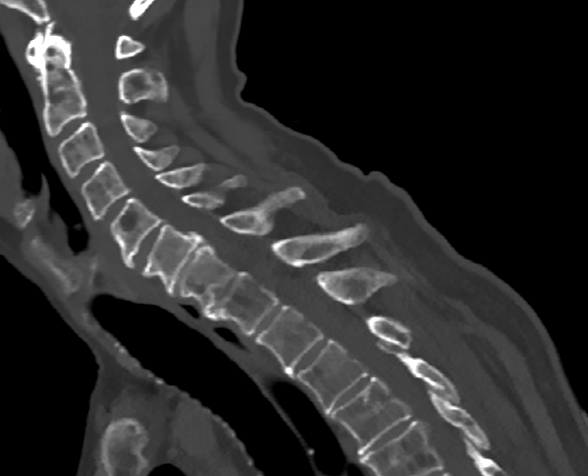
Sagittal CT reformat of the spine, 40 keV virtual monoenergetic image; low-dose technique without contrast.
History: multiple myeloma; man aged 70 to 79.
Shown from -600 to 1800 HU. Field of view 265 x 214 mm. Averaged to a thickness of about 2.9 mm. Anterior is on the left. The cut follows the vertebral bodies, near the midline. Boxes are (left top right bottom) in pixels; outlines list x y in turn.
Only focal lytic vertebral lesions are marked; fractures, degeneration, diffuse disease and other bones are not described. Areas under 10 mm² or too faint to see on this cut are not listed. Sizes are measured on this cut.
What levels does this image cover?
Vertebrae in view: C1 to T6.
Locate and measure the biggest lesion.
1.3 x 0.8 cm focal osteolytic lesion, at (306 368 331 391).
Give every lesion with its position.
1.2 x 0.7 cm focal osteolytic lesion, at (50 87 64 112).
0.6 x 0.5 cm focal osteolytic lesion, at (132 78 142 89).
0.9 x 0.5 cm focal osteolytic lesion, at (87 182 105 196).
1.0 x 0.7 cm focal osteolytic lesion, at (121 211 138 230).
0.5 x 0.3 cm focal osteolytic lesion, at (195 285 203 292).
0.9 x 0.4 cm focal osteolytic lesion, at (232 294 251 306).
0.8 x 0.4 cm focal osteolytic lesion, at (284 334 299 343).
1.3 x 0.8 cm focal osteolytic lesion, at (306 368 331 391).
1.1 x 0.7 cm focal osteolytic lesion, in 2 parts (size of the first), (358 418 376 439) and (347 404 361 415).
1.0 x 0.6 cm focal osteolytic lesion, in 2 parts (size of the first), (414 453 435 466) and (401 441 411 451).